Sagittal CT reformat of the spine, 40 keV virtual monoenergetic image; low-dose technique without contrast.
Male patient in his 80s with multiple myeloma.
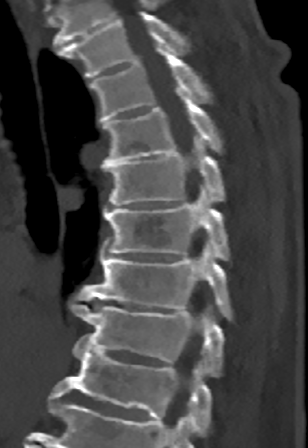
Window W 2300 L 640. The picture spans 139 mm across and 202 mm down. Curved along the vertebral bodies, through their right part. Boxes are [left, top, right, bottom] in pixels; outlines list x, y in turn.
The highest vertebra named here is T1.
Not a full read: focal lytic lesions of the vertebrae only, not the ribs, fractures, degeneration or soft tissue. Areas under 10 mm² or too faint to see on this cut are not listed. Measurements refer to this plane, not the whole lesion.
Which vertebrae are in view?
Levels shown: T1 to T10.
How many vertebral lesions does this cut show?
Two osteolytic lesions.
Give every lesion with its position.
- 9 x 4 mm osteolytic lesion, at [129, 140, 149, 151].
- 15 x 8 mm osteolytic lesion, at [135, 216, 164, 236].